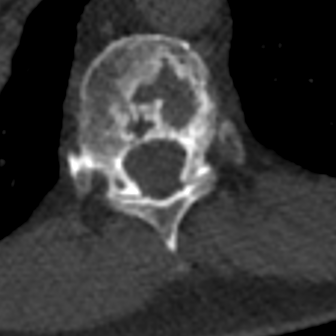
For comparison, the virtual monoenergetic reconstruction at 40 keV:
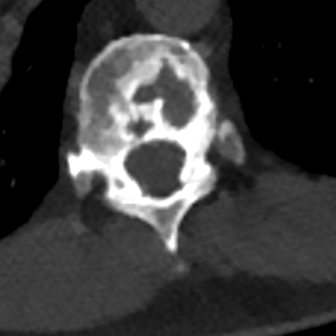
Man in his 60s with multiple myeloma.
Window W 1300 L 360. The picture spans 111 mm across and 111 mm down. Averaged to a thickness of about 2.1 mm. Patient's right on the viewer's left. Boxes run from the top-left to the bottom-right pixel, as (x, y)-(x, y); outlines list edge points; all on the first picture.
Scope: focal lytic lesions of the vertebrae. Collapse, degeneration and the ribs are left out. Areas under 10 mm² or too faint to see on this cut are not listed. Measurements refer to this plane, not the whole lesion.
First image: axial CT slice, enlarged on the vertebra, standard (polyenergetic) image; low-dose, no contrast.
Thoracic spine.
The vertebra's cross-section is at (77, 34)-(215, 196).
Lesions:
- 6 x 4 mm osteolytic lesion, at (131, 120)-(148, 134).